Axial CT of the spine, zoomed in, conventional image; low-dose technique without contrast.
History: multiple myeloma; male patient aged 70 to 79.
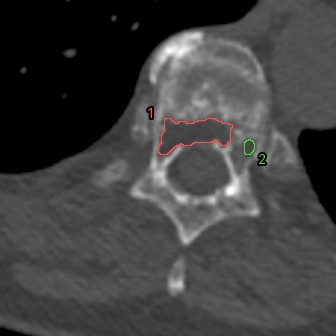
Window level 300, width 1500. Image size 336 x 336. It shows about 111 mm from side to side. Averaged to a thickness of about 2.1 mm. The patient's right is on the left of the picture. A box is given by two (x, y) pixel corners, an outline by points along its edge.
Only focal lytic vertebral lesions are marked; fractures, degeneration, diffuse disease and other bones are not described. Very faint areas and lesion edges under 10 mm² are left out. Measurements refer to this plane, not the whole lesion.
Thoracic spine.
Levels in the slice: T6 and T7.
The vertebra's cross-section is at (132, 80)-(265, 242).
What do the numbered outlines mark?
1. 25 mm lytic lesion, outline (166, 119) (175, 124) (180, 122) (193, 124) (214, 119) (222, 124) (231, 125) (229, 140) (225, 144) (215, 138) (210, 141) (194, 141) (190, 144) (180, 142) (166, 153) (161, 153) (159, 147) (162, 143).
2. 4 mm lytic lesion, at (245, 140)-(253, 153).